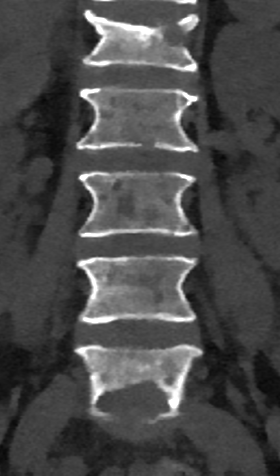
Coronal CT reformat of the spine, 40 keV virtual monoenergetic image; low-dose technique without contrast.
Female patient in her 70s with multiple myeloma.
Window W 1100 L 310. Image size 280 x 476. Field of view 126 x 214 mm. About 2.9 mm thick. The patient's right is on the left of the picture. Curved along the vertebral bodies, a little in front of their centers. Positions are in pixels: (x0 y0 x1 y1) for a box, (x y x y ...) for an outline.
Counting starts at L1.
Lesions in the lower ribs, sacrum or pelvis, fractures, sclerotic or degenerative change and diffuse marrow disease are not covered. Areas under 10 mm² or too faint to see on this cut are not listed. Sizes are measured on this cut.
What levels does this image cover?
The image shows L1 to L5.
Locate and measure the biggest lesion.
Focal osteolytic lesion, 26 x 8 mm, outline (140 382 153 382 156 385 156 388 162 393 137 401 120 401 105 394).
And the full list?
Focal osteolytic lesion, 10 x 10 mm, outline (170 24 178 25 184 33 180 44 170 46 164 41 162 32 165 30 166 26).
Focal osteolytic lesion, 5 x 3 mm, at (113 179 121 189).
Focal osteolytic lesion, 10 x 8 mm, at (118 196 134 216).
Focal osteolytic lesion, 26 x 8 mm, outline (140 382 153 382 156 385 156 388 162 393 137 401 120 401 105 394).